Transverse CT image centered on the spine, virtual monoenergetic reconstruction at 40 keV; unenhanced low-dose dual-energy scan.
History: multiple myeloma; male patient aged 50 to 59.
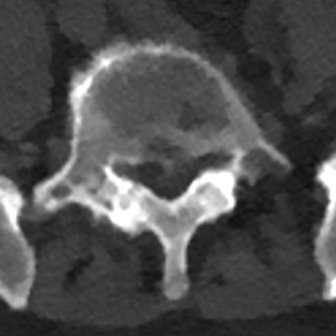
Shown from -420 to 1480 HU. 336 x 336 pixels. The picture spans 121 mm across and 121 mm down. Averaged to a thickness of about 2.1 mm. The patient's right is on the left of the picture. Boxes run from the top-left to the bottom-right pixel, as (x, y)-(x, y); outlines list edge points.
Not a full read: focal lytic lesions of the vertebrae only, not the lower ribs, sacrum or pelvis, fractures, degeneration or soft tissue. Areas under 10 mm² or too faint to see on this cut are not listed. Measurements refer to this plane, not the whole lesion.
Lumbar spine.
This is L5.
The vertebra's cross-section is at (35, 45)-(287, 296).
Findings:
11 x 6 mm lytic lesion, outline (156, 137) (166, 140) (169, 145) (178, 146) (174, 158) (167, 158) (164, 153) (148, 147) (150, 143) (155, 142). Lytic lesion, 11 x 9 mm, outline (183, 102) (188, 102) (195, 114) (199, 118) (204, 118) (205, 121) (193, 123) (190, 128) (185, 130) (181, 128) (179, 117) (184, 108).
In all, two lytic lesions on this image.